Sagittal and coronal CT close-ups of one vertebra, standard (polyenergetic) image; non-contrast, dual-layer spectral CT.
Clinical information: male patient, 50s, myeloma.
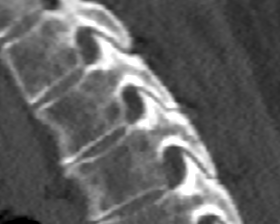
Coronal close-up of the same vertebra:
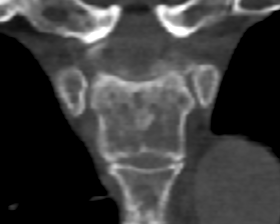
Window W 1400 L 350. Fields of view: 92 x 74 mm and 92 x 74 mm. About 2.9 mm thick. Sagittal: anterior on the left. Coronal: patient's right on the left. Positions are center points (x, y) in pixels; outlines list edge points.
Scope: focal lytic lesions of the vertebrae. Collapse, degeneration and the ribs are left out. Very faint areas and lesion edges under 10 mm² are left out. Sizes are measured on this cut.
Thoracic spine.
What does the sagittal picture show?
Partly visible lytic lesion, at center (6, 18). 17 x 11 mm lytic lesion, at center (30, 65). Lytic lesion, 18 x 14 mm, seen as 2 separate areas, of which the first was measured, outline (66, 97) (78, 97) (82, 102) (94, 103) (93, 117) (104, 124) (102, 128) (93, 133) (91, 140) (79, 146) (77, 150) (72, 150) (68, 146) (73, 141) (73, 131) (63, 127) (62, 120) (55, 118) (51, 112) (54, 103) and center (112, 112). 23 x 16 mm lytic lesion, outline (122, 146) (127, 147) (130, 153) (130, 163) (125, 169) (127, 175) (136, 183) (149, 184) (146, 187) (136, 186) (126, 189) (120, 194) (120, 198) (114, 198) (105, 182) (105, 174) (99, 166) (88, 171) (81, 168) (86, 164) (95, 164) (98, 159) (111, 158). Lytic lesion, partly visible, at center (142, 214).
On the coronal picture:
29 x 17 mm lytic lesion, outline (178, 98) (184, 98) (185, 101) (176, 107) (179, 118) (175, 126) (175, 149) (150, 146) (144, 141) (140, 141) (136, 149) (112, 149) (113, 143) (108, 139) (111, 124) (107, 114) (116, 103) (127, 104) (132, 111) (133, 128) (141, 132) (147, 130) (155, 120) (152, 107) (170, 108). Lytic lesion, 16 x 10 mm, outline (166, 170) (170, 171) (170, 176) (149, 177) (146, 180) (156, 197) (156, 203) (152, 208) (143, 210) (145, 202) (138, 199) (131, 190) (135, 179) (144, 174).
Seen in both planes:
The lesion at center (115, 172) (sagittal) is the one at center (150, 190) (coronal): 23 mm front to back, 13 mm side to side, 17 mm tall.